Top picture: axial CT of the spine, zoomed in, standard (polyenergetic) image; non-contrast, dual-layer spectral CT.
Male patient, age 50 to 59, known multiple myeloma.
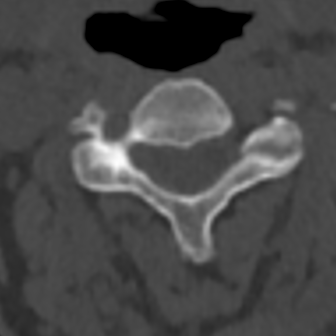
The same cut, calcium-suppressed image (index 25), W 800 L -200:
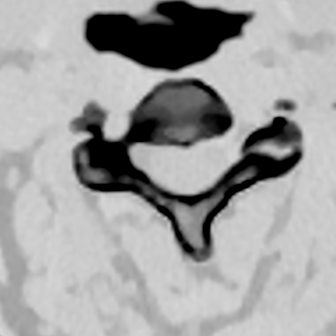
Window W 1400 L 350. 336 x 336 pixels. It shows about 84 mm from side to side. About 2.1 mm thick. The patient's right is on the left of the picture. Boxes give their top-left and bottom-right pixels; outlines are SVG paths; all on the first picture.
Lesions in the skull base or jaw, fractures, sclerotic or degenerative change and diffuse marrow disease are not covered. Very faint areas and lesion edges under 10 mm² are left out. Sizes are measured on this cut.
The slice lies in the cervical spine.
Vertebra: x1=72 y1=78 x2=301 y2=261.
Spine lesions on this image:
No focal lytic lesion is marked on this image.